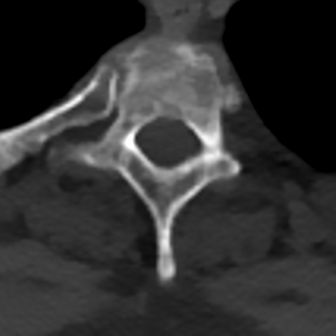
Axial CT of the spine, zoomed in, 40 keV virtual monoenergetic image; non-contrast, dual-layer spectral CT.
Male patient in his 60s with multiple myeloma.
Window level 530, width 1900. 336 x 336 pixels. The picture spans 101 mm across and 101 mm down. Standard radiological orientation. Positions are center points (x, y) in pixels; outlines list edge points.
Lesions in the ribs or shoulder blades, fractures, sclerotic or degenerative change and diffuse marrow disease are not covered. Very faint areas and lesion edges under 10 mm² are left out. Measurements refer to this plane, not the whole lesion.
The slice lies in the thoracic spine.
This is T2.
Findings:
No lytic lesion is recorded on this cut.